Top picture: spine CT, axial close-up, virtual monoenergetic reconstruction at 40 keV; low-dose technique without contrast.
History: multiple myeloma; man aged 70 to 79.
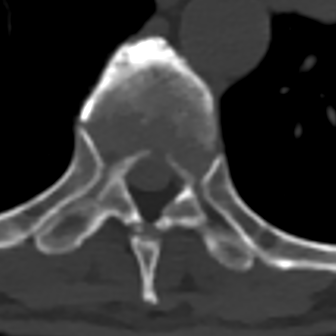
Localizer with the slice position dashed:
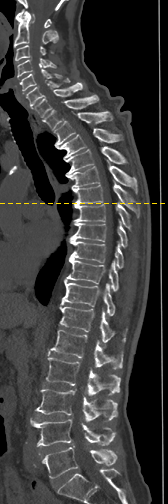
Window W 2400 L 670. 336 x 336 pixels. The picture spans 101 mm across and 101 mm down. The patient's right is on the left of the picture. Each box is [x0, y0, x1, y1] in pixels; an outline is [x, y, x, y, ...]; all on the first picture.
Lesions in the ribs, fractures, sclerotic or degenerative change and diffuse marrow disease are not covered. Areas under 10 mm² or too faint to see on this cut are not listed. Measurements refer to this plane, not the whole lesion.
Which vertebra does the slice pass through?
The slice cuts parts of T6 and T7.
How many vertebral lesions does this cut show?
No lytic lesion was outlined on this cut.